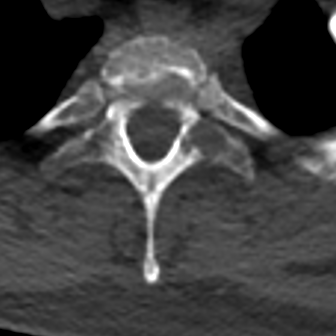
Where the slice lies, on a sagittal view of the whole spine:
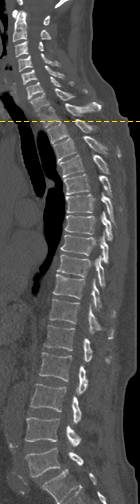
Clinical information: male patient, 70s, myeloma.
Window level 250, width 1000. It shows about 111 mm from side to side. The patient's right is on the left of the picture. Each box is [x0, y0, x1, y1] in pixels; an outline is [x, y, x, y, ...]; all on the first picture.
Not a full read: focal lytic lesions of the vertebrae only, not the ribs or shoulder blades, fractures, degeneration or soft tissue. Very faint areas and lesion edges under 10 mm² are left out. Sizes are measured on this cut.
Top picture: axial CT of the spine, zoomed in, conventional reconstruction; low-dose technique without contrast.
Levels in the slice: T1 and T2.
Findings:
No lytic lesion was outlined on this cut.